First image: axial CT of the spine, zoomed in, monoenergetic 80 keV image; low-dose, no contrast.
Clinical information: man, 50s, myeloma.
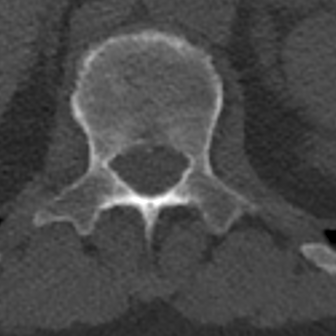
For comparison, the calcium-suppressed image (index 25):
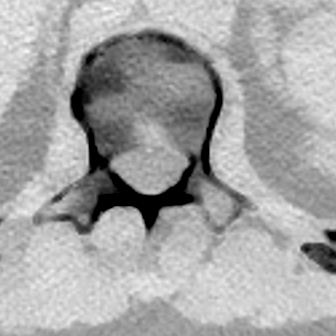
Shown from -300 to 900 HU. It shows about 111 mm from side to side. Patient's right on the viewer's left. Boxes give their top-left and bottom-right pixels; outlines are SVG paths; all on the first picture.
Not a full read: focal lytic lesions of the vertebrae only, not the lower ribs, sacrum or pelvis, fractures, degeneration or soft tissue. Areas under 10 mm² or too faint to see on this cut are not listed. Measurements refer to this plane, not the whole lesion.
The slice lies in the lumbar spine.
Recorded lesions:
No lytic lesion is recorded on this cut.